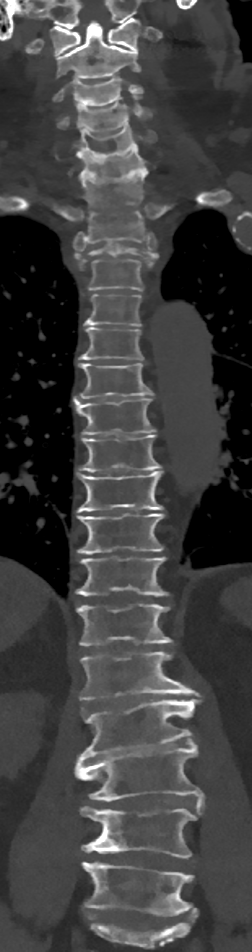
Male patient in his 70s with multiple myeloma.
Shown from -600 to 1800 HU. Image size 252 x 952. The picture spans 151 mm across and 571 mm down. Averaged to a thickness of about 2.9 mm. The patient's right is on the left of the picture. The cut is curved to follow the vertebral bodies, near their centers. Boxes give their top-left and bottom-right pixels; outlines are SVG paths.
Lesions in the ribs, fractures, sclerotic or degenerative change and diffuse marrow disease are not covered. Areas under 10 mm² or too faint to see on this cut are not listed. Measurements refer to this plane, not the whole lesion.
Spine CT, coronal reformat, 40 keV virtual monoenergetic image; low-dose, no contrast.
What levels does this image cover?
Levels shown: C1 to L5.
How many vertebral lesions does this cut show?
Six osteolytic lesions.
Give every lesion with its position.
- Osteolytic lesion, 0.7 x 0.5 cm, at x1=87 y1=57 x2=98 y2=64.
- Osteolytic lesion, 2.0 x 0.9 cm, at x1=86 y1=135 x2=116 y2=151.
- Osteolytic lesion, 1.3 x 1.1 cm, at x1=125 y1=441 x2=144 y2=458.
- Osteolytic lesion, 1.4 x 1.3 cm, at x1=98 y1=522 x2=119 y2=543.
- Osteolytic lesion, 1.1 x 0.8 cm, at x1=114 y1=781 x2=131 y2=794.
- Osteolytic lesion, 0.8 x 0.6 cm, at x1=161 y1=882 x2=173 y2=893.